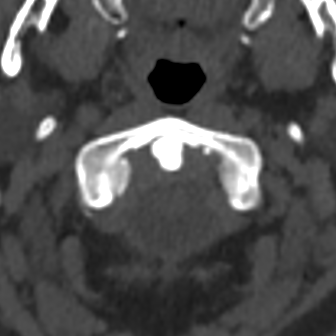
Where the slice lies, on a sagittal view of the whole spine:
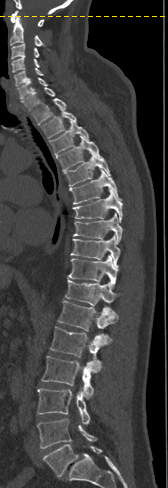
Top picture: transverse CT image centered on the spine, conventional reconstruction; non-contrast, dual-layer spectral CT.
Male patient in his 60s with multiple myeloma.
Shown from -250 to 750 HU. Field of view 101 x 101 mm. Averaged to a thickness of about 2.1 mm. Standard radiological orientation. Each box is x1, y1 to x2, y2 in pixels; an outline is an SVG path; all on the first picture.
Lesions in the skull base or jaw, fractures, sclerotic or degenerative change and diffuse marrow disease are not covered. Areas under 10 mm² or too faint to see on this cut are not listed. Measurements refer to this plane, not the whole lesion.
Levels in the slice: C1 and C2.
Lesions:
No lytic lesion was outlined on this cut.